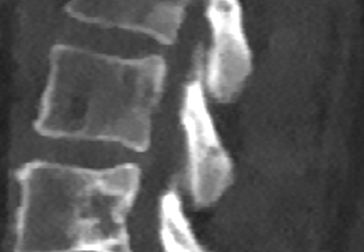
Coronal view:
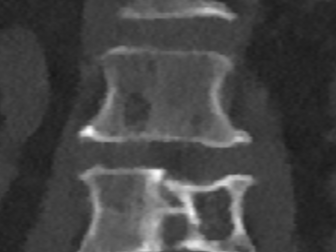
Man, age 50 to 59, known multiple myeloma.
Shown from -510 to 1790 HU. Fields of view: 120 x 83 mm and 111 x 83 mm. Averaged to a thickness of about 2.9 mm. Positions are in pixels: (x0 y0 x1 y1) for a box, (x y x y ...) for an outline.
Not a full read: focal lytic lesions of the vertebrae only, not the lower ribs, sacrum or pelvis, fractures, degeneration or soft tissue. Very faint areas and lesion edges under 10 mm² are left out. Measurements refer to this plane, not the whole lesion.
Two enlarged CT reformats of a vertebra, sagittal then coronal, monoenergetic 40 keV image; non-contrast, dual-layer spectral CT.
Region: lumbar spine.
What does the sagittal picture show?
| Finding | Size | Location |
|---|---|---|
| osteolytic lesion | 10 x 6 mm | (67 91 87 120) |
| osteolytic lesion | 14 x 8 mm | (91 195 114 235) |
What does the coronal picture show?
| Label | Size on this cut | Position |
|---|---|---|
| osteolytic lesion | 12 x 8 mm | (125 91 150 125) |
| osteolytic lesion | 17 x 12 mm | seen as 2 separate areas, of which the first was measured, (196 189 233 239) and (161 215 191 246) |
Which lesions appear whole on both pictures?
Sagittal (67 91 87 120) matches coronal (125 91 150 125); AP 7 mm, transverse 8 mm, craniocaudal 11 mm.